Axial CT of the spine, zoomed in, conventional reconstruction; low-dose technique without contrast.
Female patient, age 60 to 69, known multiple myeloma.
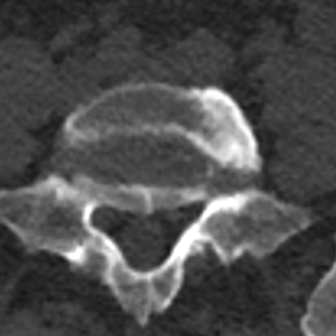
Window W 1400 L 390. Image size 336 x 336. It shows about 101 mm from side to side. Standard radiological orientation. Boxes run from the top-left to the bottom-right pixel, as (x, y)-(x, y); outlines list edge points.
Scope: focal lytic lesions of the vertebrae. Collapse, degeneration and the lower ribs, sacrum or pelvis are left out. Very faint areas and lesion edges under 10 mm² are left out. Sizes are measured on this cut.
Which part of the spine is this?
The slice lies in the lumbar spine.
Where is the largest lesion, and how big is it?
No lytic lesion was outlined on this cut.